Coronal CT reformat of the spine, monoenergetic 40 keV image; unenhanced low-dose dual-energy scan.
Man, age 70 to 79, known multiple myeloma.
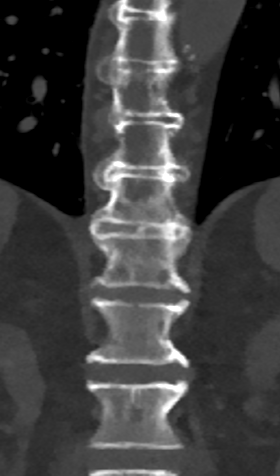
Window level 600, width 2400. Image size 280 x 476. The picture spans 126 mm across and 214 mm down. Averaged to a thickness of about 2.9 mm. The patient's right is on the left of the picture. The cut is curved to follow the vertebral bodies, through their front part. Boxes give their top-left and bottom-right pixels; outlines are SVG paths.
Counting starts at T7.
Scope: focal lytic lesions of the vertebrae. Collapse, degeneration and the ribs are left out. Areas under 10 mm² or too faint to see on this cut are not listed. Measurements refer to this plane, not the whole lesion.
Levels shown: T7 to L3.
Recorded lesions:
Partly visible osteolytic lesion, at x1=130 y1=0 x2=153 y2=8. 20 x 12 mm osteolytic lesion, outline M139 19L151 21L153 26V56L147 59L128 57V38L130 36L132 23Z. 20 x 14 mm osteolytic lesion, outline M131 72L152 73L146 80L150 85H154L155 87L148 91V104L145 110H130L123 104L121 88L132 78Z. 19 x 15 mm osteolytic lesion, outline M130 125H148L153 133L152 139L155 142L153 151L145 155L148 159L145 158L136 164H131L125 159L127 147L125 137L122 133Z. Osteolytic lesion, 14 x 10 mm, outline M126 179L131 181L134 185H141L143 181H146L153 188V192L145 194L143 199L139 198L133 201L125 194L127 185Z. Osteolytic lesion, 8 x 6 mm, at x1=110 y1=265 x2=128 y2=279. 7 x 6 mm osteolytic lesion, at x1=130 y1=408 x2=142 y2=421.
Total: seven osteolytic lesions.